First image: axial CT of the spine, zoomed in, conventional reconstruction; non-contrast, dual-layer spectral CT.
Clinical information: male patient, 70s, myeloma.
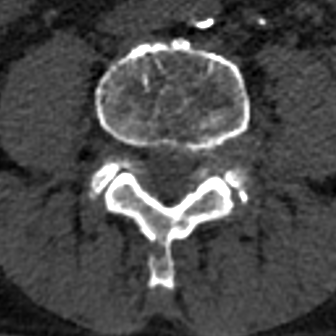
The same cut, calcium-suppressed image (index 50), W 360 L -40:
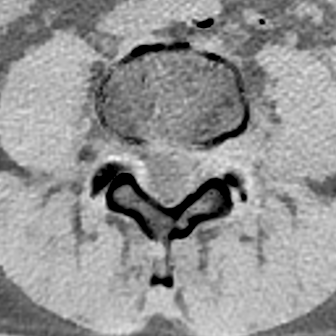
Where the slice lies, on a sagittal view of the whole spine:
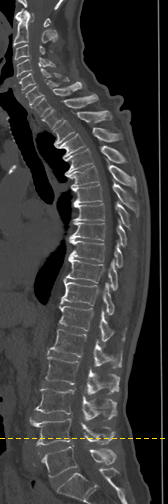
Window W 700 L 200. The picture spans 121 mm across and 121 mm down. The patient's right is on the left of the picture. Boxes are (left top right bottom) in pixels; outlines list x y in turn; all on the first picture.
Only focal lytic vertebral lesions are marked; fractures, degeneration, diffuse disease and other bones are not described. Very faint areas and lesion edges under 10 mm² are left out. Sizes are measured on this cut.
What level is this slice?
The slice cuts parts of L4 and L5.
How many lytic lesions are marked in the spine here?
One lytic lesion.
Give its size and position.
- Lytic lesion, 6 mm, at (153 243 165 257).